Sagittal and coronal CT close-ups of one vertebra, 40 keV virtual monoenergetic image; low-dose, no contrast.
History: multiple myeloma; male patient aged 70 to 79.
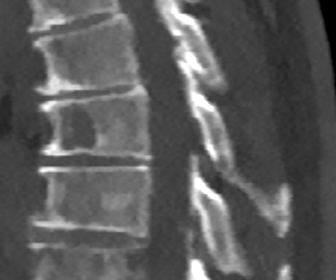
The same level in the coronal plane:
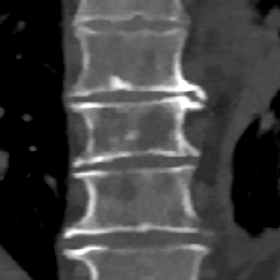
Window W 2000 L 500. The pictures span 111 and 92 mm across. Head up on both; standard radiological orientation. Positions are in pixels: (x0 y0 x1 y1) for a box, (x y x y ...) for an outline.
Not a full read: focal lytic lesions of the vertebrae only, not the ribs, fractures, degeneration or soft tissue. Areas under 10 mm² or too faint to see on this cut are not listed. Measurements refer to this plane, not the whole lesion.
The pictures show the thoracic spine.
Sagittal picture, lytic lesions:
15 x 11 mm lytic lesion, outline (74 106 85 111 91 119 94 130 94 144 91 147 74 145 66 149 62 145 63 138 71 134 71 129 62 125 65 119 63 114 66 109). 5 x 3 mm lytic lesion, at (51 251 61 264). 5 x 3 mm lytic lesion, at (93 254 103 267). Lytic lesion, 8 x 6 mm, outline (138 250 145 251 147 256 143 265 131 271 128 269 125 255 133 254).
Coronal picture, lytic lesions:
16 x 12 mm lytic lesion, seen as 2 separate areas, of which the first was measured, outline (155 108 162 108 174 121 174 133 170 145 158 145 144 150 134 148 132 144 140 132 140 120 143 114) and outline (104 108 112 108 117 113 123 114 124 127 120 135 108 136 109 144 106 149 97 152 93 132 98 126). 13 x 7 mm lytic lesion, outline (111 177 117 185 120 179 129 179 136 191 133 198 123 200 116 197 119 193 117 187 108 194 99 192 99 184).